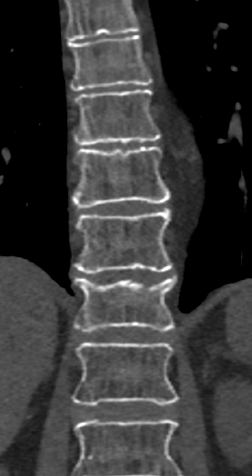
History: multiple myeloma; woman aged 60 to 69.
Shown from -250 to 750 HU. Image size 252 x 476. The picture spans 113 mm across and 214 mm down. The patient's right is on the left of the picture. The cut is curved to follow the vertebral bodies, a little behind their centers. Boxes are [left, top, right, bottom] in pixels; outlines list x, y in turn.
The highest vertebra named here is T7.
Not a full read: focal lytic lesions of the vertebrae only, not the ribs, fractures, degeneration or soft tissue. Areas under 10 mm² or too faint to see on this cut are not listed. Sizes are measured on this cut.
Coronal reconstruction of a spine CT, standard (polyenergetic) image; low-dose, no contrast.
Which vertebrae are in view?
The image shows T7 to L2.
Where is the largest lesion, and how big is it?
Osteolytic lesion, 20 x 12 mm, outline [132, 158, 139, 161, 140, 166, 146, 166, 149, 164, 148, 160, 151, 161, 150, 165, 156, 177, 156, 194, 149, 194, 151, 188, 150, 182, 144, 182, 139, 187, 144, 193, 132, 194, 132, 182, 137, 179, 130, 173, 130, 159].
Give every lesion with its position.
Osteolytic lesion, 9 x 2 mm, seen as 2 separate areas, of which the first was measured, [80, 11, 85, 29] and [88, 19, 95, 32].
Osteolytic lesion, 4 x 4 mm, at [98, 108, 106, 116].
Osteolytic lesion, 8 x 5 mm, at [123, 101, 133, 117].
Osteolytic lesion, 5 x 4 mm, at [102, 183, 111, 191].
Osteolytic lesion, 20 x 12 mm, outline [132, 158, 139, 161, 140, 166, 146, 166, 149, 164, 148, 160, 151, 161, 150, 165, 156, 177, 156, 194, 149, 194, 151, 188, 150, 182, 144, 182, 139, 187, 144, 193, 132, 194, 132, 182, 137, 179, 130, 173, 130, 159].
Osteolytic lesion, 6 x 3 mm, at [77, 388, 85, 400].
Osteolytic lesion, 8 x 4 mm, at [108, 380, 117, 396].
Osteolytic lesion, 8 x 4 mm, at [84, 442, 92, 458].
Osteolytic lesion, 7 x 6 mm, at [127, 460, 140, 473].